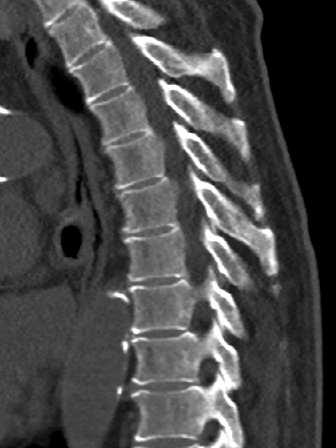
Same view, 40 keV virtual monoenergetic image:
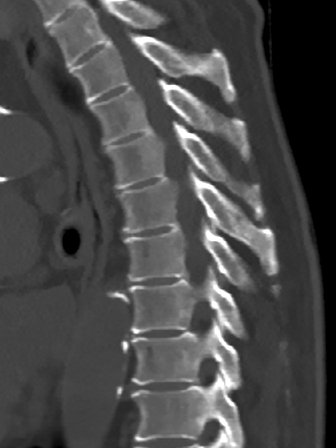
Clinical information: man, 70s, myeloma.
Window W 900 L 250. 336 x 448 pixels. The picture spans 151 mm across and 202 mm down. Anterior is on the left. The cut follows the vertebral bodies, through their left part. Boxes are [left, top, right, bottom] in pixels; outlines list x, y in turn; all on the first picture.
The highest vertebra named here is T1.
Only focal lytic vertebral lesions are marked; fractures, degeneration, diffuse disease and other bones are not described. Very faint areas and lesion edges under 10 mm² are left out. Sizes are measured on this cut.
First image: spine CT, sagittal reformat, standard (polyenergetic) image; low-dose technique without contrast.
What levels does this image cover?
The image shows T1 to T11.
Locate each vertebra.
T1: [35, 0, 76, 25]; T2: [50, 0, 160, 65]; T3: [71, 36, 235, 101]; T4: [91, 80, 247, 153]; T5: [105, 124, 263, 219]; T6: [117, 169, 277, 275]; T7: [125, 225, 251, 288]; T8: [129, 269, 245, 335]; T9: [123, 323, 241, 389]; T10: [131, 376, 244, 447]; T11: [187, 432, 229, 447]
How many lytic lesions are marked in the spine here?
Two focal osteolytic lesions.
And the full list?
Focal osteolytic lesion, 8 x 5 mm, at [115, 110, 128, 125].
Focal osteolytic lesion, 10 x 8 mm, at [123, 147, 141, 164]; about 100 HU inside.